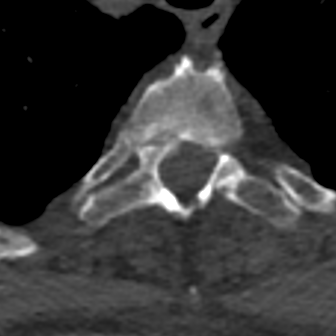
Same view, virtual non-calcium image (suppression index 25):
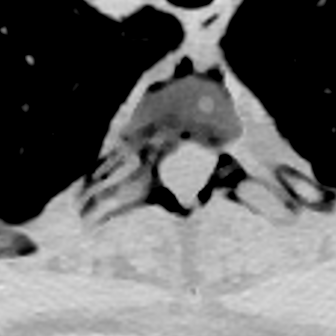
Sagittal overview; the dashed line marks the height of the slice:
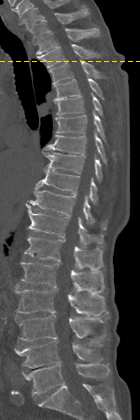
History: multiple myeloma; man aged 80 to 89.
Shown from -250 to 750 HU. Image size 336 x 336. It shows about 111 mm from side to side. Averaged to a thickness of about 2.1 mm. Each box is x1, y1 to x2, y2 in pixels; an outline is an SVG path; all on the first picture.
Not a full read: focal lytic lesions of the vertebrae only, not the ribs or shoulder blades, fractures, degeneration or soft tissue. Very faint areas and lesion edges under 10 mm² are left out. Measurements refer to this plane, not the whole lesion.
First image: transverse CT image centered on the spine, conventional reconstruction; low-dose technique without contrast.
Levels in the slice: T2 and T3.
Spine lesions on this image:
| Finding | Size | Location |
|---|---|---|
| osteolytic lesion | 5 by 5 mm | x1=199 y1=96 x2=213 y2=110 |